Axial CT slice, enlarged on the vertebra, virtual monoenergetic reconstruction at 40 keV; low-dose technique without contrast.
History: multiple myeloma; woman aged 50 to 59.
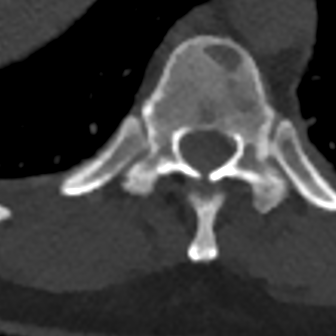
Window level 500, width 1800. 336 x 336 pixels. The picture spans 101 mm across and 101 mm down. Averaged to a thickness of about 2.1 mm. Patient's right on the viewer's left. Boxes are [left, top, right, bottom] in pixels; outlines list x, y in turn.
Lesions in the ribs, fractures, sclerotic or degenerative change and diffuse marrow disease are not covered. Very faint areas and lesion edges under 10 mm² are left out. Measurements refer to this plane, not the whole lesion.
Region: thoracic spine.
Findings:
11 x 6 mm lytic lesion, at [204, 45, 239, 70].
In all, one lytic lesion on this image.